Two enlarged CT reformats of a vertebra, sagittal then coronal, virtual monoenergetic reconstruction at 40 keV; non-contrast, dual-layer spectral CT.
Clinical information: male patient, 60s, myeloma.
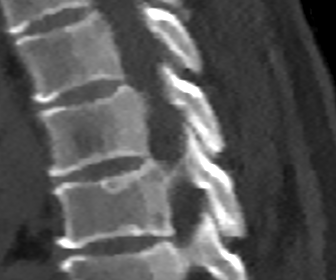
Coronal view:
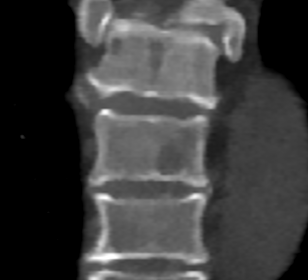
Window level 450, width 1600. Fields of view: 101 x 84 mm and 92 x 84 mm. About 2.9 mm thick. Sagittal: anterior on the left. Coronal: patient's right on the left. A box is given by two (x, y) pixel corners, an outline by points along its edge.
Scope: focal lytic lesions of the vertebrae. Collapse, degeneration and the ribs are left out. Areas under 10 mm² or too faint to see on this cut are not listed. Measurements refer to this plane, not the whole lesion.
The pictures show the thoracic spine.
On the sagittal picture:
- Osteolytic lesion, 14 x 10 mm, outline (86, 113) (91, 114) (86, 117) (88, 119) (98, 120) (94, 124) (100, 129) (103, 145) (92, 146) (92, 153) (89, 156) (80, 157) (75, 151) (77, 147) (69, 134) (70, 127) (67, 121).
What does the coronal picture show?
- Osteolytic lesion, 16 x 10 mm, outline (178, 129) (187, 129) (191, 133) (199, 134) (193, 147) (194, 154) (191, 161) (185, 162) (179, 171) (162, 174) (156, 167) (160, 148) (169, 142) (170, 137) (177, 135).
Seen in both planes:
Sagittal (67, 113)-(103, 157) matches coronal (156, 129)-(199, 174); AP 11 mm, transverse 13 mm, craniocaudal 14 mm.